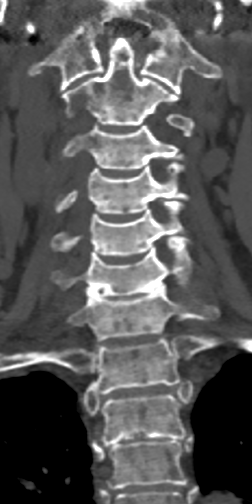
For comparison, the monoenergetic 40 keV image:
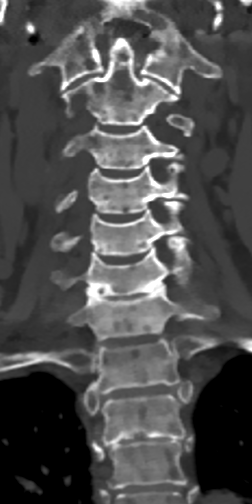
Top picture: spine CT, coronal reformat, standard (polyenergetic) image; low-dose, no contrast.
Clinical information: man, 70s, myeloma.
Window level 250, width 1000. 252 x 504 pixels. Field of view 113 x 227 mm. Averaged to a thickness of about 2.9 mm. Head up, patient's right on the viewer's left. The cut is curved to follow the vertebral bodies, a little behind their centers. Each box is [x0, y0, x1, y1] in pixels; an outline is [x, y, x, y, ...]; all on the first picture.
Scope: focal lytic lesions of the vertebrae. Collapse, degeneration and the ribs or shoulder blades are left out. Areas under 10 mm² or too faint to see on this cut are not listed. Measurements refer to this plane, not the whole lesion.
The image shows C1 to T4.
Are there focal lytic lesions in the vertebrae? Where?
12 x 8 mm focal lytic lesion, at [112, 70, 131, 94]. Focal lytic lesion, 6 x 3 mm, at [91, 137, 98, 147]. Focal lytic lesion, 5 x 4 mm, at [138, 408, 146, 416]. Focal lytic lesion, 6 x 3 mm, seen as 2 separate areas, of which the first was measured, [164, 449, 172, 461] and [169, 467, 177, 477].
In all, four focal lytic lesions on this image. The largest measures 12 x 8 mm.